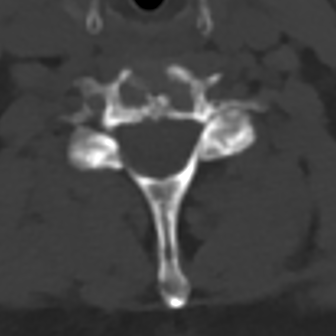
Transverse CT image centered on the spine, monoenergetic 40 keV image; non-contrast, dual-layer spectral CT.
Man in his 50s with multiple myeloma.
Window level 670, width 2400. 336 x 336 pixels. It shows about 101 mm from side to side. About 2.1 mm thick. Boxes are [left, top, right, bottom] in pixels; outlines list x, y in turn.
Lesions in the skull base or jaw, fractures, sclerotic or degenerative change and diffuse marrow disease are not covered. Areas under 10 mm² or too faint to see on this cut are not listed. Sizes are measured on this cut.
Cervical spine.
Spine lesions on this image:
| Label | Size on this cut | Position |
|---|---|---|
| focal osteolytic lesion | 23 x 9 mm | [119, 77, 193, 108] |